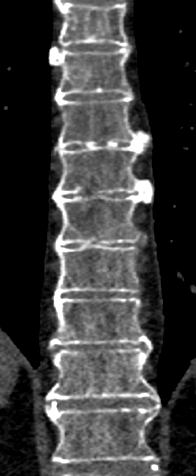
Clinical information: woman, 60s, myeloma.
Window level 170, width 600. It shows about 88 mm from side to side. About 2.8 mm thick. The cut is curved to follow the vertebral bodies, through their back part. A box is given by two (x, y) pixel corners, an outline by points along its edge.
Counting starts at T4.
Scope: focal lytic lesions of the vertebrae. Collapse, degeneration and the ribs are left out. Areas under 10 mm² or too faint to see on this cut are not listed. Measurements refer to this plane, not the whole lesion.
Coronal reconstruction of a spine CT, standard (polyenergetic) image; non-contrast, dual-layer spectral CT.
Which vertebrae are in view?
The image shows T4 to T12.
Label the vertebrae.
T4: (58, 3)-(127, 46); T5: (56, 51)-(130, 97); T6: (58, 99)-(137, 146); T7: (54, 147)-(142, 197); T8: (56, 197)-(139, 244); T9: (54, 246)-(137, 298); T10: (52, 298)-(148, 343); T11: (46, 350)-(156, 399); T12: (46, 406)-(156, 462)
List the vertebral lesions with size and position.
- Focal lytic lesion, 1.3 x 0.4 cm, at (109, 10)-(118, 38).
- Focal lytic lesion, 1.4 x 1.0 cm, seen as 2 separate areas, of which the first was measured, (69, 207)-(97, 228) and (96, 151)-(105, 158).
- Focal lytic lesion, 0.7 x 0.4 cm, at (112, 157)-(121, 171).
- Focal lytic lesion, 0.9 x 0.5 cm, at (84, 255)-(94, 275).
- Focal lytic lesion, 1.0 x 0.5 cm, at (67, 304)-(77, 326).